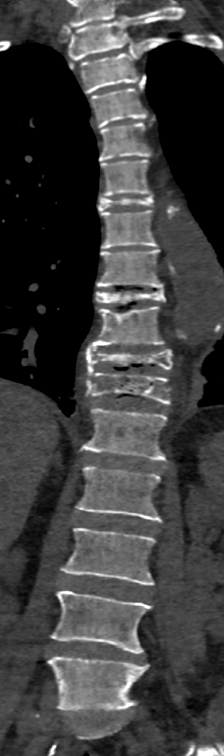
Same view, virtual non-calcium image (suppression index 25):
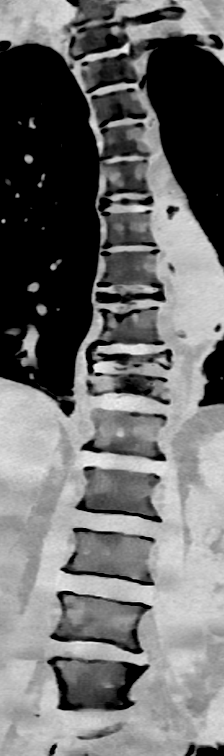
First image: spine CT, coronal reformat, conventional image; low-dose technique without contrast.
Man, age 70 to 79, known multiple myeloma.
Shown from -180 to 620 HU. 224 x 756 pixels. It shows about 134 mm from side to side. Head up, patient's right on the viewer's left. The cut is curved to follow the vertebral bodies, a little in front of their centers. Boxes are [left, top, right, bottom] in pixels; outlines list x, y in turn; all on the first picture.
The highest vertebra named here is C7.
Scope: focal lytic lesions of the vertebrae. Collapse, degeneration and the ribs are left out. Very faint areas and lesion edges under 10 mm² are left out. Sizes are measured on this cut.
The image shows C7 to L5.
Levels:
C7: [67, 0, 118, 26]
T1: [69, 21, 128, 60]
T2: [80, 54, 137, 92]
T3: [90, 89, 145, 127]
T4: [100, 123, 151, 159]
T5: [101, 160, 149, 195]
T6: [100, 195, 152, 209]
T7: [101, 211, 155, 247]
T8: [98, 251, 161, 286]
T9: [96, 291, 165, 302]
T10: [89, 307, 163, 348]
T11: [87, 349, 172, 372]
T12: [87, 373, 170, 403]
L1: [83, 409, 166, 460]
L2: [76, 467, 160, 521]
L3: [61, 528, 155, 584]
L4: [51, 591, 150, 652]
L5: [48, 657, 147, 710]
Lesions:
6 by 5 mm lytic lesion, at [111, 26, 119, 34].
11 by 8 mm lytic lesion, at [127, 129, 144, 141].
7 by 4 mm lytic lesion, at [109, 173, 120, 181].
6 by 3 mm lytic lesion, at [111, 319, 115, 327].
7 by 3 mm lytic lesion, at [157, 358, 167, 364].
7 by 6 mm lytic lesion, at [116, 427, 125, 436].
8 by 5 mm lytic lesion, in 2 parts (size of the first), [145, 432, 157, 440] and [134, 427, 139, 437].
15 by 10 mm lytic lesion, at [69, 603, 86, 626].